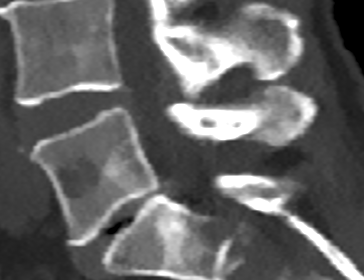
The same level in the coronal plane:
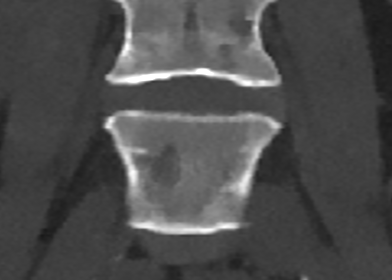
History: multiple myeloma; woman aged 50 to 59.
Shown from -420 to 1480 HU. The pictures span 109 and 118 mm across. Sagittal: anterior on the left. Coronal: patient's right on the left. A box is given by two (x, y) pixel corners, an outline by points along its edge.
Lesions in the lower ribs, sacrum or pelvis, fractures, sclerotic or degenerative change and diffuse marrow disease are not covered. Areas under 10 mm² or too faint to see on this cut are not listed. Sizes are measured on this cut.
Spine CT, one level in sagittal and coronal reformats, 40 keV virtual monoenergetic image; low-dose, no contrast.
The pictures show the lumbar spine.
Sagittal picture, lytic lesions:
13 by 10 mm focal lytic lesion, outline (82, 157) (92, 162) (98, 172) (98, 181) (93, 185) (87, 185) (80, 197) (68, 197) (63, 192) (63, 182) (58, 174) (61, 168) (74, 170).
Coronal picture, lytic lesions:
7 by 5 mm focal lytic lesion, outline (242, 15) (251, 22) (251, 28) (244, 38) (229, 25) (232, 19). Focal lytic lesion, 11 by 10 mm, outline (168, 145) (173, 148) (173, 172) (169, 179) (155, 180) (151, 176) (150, 166) (139, 159) (159, 156).
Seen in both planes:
Sagittal (58, 157)-(98, 197) matches coronal (139, 145)-(173, 180); AP 12 mm, transverse 10 mm, craniocaudal 12 mm.